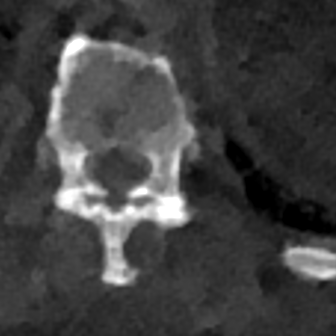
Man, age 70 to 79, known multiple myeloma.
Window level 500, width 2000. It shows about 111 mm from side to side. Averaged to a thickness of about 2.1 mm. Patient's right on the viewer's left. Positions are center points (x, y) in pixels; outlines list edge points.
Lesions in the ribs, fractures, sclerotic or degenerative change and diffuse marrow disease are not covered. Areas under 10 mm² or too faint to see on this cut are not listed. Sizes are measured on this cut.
Axial CT slice, enlarged on the vertebra, virtual monoenergetic reconstruction at 40 keV; unenhanced low-dose dual-energy scan.
Region: thoracic spine.
Levels in the slice: T11 and T12.
Recorded lesions:
| Finding | Size | Location |
|---|---|---|
| focal osteolytic lesion | 10 x 6 mm | center (106, 123) |
| focal osteolytic lesion | 5 x 3 mm | center (139, 77) |